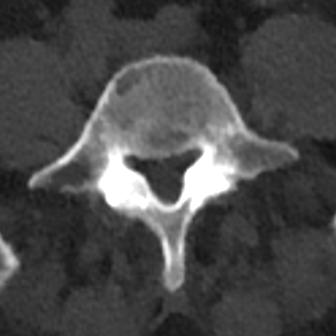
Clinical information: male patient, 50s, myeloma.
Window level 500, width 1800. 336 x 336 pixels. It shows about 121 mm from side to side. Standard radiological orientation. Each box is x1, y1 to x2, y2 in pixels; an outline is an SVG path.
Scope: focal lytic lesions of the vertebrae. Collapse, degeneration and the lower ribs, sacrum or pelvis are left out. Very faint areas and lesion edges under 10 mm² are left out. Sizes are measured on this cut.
Transverse CT image centered on the spine, virtual monoenergetic reconstruction at 40 keV; low-dose technique without contrast.
The slice lies in the lumbar spine.
The slice passes through L5.
Vertebra: x1=30 y1=55 x2=297 y2=290.
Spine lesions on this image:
| Finding | Size | Location |
|---|---|---|
| focal osteolytic lesion | 14 mm | outline M68 164H80L88 167V178L82 184H55L54 173L61 171Z |
| focal osteolytic lesion | 6 mm | x1=117 y1=81 x2=129 y2=94 |
| focal osteolytic lesion | 6 mm | x1=171 y1=131 x2=186 y2=138 |